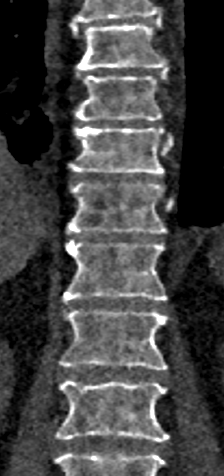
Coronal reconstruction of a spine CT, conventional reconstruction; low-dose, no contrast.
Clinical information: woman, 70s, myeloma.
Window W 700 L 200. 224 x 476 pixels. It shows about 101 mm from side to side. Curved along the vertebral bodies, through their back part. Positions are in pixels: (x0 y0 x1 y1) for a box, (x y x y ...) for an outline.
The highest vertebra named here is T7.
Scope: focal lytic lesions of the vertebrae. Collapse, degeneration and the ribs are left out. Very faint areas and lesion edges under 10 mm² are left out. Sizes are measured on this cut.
The image shows T7 to L3.
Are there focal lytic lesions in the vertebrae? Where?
Focal lytic lesion, partly shown, at (102 0 112 10). Focal lytic lesion, 12 x 10 mm, at (95 33 118 58); mean about 80 HU. Focal lytic lesion, 5 x 3 mm, at (85 108 92 115). Focal lytic lesion, 9 x 8 mm, at (100 85 118 103). Focal lytic lesion, 10 x 8 mm, at (88 193 106 211); mean about 20 HU. 11 x 5 mm focal lytic lesion, at (74 410 86 434). Focal lytic lesion, partly shown, at (129 471 143 475).
In all, seven focal lytic lesions on this image.